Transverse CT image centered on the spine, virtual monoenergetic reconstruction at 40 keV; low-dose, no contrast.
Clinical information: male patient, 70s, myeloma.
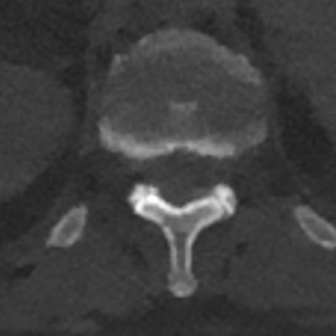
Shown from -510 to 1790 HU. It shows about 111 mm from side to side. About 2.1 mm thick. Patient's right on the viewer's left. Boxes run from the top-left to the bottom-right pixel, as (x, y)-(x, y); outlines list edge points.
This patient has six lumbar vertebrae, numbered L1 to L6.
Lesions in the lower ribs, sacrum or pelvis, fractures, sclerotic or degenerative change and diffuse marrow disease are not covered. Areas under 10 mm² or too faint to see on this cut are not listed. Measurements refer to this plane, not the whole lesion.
The slice lies in the thoracic and lumbar spine.
The slice cuts parts of T12 and L1.
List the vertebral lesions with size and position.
No lytic lesion is recorded on this cut.